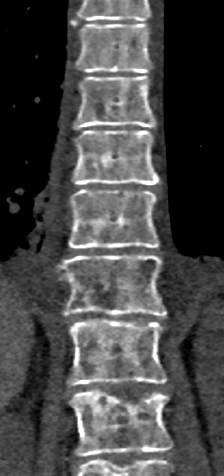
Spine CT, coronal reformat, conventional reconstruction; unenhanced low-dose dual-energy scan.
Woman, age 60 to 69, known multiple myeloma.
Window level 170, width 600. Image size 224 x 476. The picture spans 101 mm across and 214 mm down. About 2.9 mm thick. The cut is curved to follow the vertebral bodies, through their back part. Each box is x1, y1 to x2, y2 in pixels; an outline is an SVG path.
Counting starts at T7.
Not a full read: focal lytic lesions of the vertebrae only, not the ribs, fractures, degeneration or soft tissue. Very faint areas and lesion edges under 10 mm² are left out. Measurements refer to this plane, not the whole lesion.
Levels shown: T7 to L3.
Levels:
T7: x1=78 y1=0 x2=150 y2=21
T8: x1=76 y1=23 x2=151 y2=72
T9: x1=73 y1=77 x2=155 y2=127
T10: x1=72 y1=131 x2=157 y2=184
T11: x1=69 y1=191 x2=157 y2=248
T12: x1=58 y1=256 x2=166 y2=315
L1: x1=67 y1=320 x2=166 y2=384
L2: x1=69 y1=392 x2=170 y2=454
L3: x1=76 y1=459 x2=172 y2=475
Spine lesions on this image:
| Finding | Size | Location |
|---|---|---|
| lytic lesion | 7 x 5 mm | x1=93 y1=103 x2=105 y2=117 |
| lytic lesion | 7 x 5 mm | x1=72 y1=294 x2=83 y2=306 |
| lytic lesion | 12 x 9 mm | x1=93 y1=284 x2=113 y2=307 |
| lytic lesion | 10 x 7 mm | x1=138 y1=259 x2=155 y2=279 |
| lytic lesion | 8 x 5 mm | x1=80 y1=361 x2=94 y2=375 |